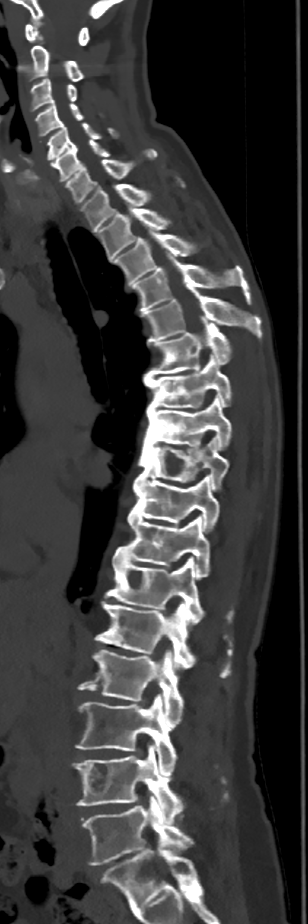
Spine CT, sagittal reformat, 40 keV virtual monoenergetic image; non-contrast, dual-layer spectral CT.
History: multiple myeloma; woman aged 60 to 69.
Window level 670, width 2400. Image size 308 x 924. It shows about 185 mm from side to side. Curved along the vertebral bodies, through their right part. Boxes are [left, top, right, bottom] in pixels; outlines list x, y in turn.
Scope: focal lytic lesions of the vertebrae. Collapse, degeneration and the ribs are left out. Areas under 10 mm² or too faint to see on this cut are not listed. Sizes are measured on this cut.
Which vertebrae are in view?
The image shows C1 to L5.
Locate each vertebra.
C1: [26, 24, 89, 46]
C2: [27, 45, 83, 81]
C3: [30, 78, 77, 108]
C4: [35, 103, 83, 134]
C5: [48, 123, 117, 159]
C6: [50, 140, 109, 181]
C7: [66, 148, 156, 203]
T1: [80, 184, 150, 230]
T2: [97, 209, 170, 259]
T3: [115, 234, 192, 283]
T4: [132, 258, 249, 310]
T5: [143, 284, 259, 340]
T6: [144, 323, 230, 381]
T7: [146, 356, 230, 414]
T8: [140, 397, 230, 461]
T9: [134, 437, 229, 489]
T10: [129, 477, 219, 530]
T11: [116, 517, 210, 578]
T12: [105, 555, 203, 623]
L1: [96, 602, 229, 674]
L2: [78, 650, 184, 729]
L3: [76, 696, 176, 776]
L4: [73, 746, 184, 823]
L5: [83, 797, 192, 864]
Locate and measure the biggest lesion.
1.5 x 1.0 cm lytic lesion, at [166, 452, 182, 475].
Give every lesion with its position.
1.5 x 1.0 cm lytic lesion, at [166, 452, 182, 475].
1.0 x 0.4 cm lytic lesion, at [142, 529, 156, 538].
1.2 x 0.8 cm lytic lesion, at [128, 571, 141, 589].
0.8 x 0.4 cm lytic lesion, at [96, 720, 105, 730].
1.0 x 0.6 cm lytic lesion, in 2 parts (size of the first), [91, 764, 106, 774] and [91, 779, 103, 790].